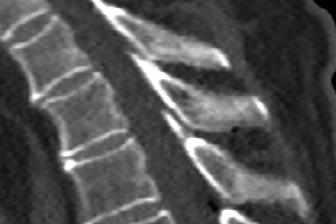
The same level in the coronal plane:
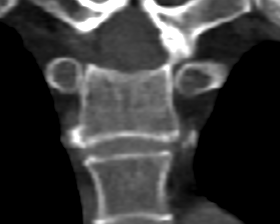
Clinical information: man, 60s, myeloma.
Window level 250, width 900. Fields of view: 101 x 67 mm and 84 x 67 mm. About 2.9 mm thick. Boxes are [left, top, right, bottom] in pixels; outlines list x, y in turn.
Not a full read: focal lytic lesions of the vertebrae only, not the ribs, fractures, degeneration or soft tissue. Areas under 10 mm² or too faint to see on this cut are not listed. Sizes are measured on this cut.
Spine CT, one level in sagittal and coronal reformats, conventional image; unenhanced low-dose dual-energy scan.
Thoracic spine.
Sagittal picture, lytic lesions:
No focal lytic lesion is marked on this image.
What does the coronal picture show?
[{"label": "osteolytic lesion", "size": "partly shown", "location": "[60, 0, 76, 11]"}]